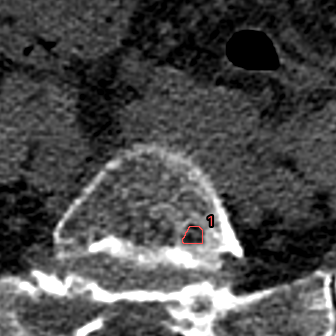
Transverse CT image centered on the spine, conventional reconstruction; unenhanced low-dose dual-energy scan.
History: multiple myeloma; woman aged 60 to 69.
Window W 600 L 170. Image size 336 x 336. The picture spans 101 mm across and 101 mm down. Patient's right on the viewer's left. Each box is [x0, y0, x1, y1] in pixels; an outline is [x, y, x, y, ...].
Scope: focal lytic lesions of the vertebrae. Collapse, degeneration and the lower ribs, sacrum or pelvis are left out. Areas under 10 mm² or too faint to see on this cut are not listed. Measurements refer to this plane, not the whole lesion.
The slice lies in the lumbar spine.
The slice passes through L5.
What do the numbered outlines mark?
1. Focal lytic lesion, 0.6 x 0.5 cm, at [183, 227, 201, 242].